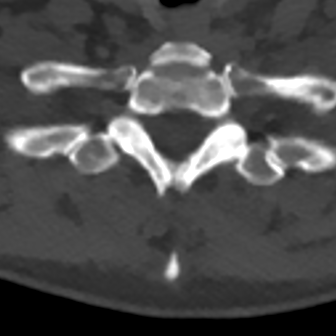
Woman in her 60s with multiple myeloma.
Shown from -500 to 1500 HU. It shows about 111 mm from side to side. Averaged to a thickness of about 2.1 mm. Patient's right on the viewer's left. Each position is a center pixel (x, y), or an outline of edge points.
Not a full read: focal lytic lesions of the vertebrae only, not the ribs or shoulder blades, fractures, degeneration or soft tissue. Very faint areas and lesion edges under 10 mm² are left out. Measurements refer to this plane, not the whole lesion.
Transverse CT image centered on the spine, 40 keV virtual monoenergetic image; low-dose technique without contrast.
Region: cervical and thoracic spine.
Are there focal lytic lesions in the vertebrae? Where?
No lytic lesion was outlined on this cut.